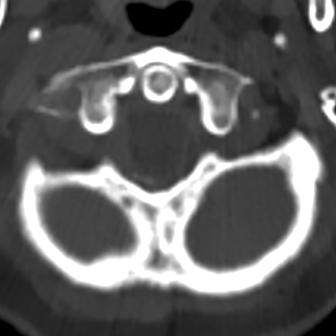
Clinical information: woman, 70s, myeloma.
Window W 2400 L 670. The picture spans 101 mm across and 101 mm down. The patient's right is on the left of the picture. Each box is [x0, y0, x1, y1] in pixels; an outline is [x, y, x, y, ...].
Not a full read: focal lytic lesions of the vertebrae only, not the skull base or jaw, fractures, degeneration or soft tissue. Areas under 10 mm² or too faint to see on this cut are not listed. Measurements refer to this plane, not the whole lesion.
Axial CT slice, enlarged on the vertebra, 40 keV virtual monoenergetic image; unenhanced low-dose dual-energy scan.
Levels in the slice: C1 and C2.
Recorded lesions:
No lytic lesion was outlined on this cut.